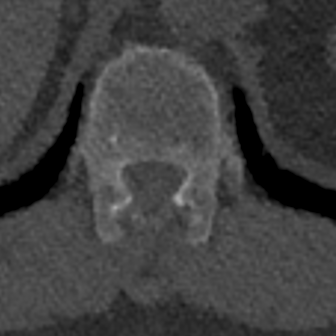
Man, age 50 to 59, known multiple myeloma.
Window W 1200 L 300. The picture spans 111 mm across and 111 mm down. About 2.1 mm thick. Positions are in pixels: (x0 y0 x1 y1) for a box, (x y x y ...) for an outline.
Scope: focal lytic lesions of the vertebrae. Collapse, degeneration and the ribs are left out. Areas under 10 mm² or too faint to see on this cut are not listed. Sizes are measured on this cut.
Spine CT, axial close-up, virtual monoenergetic reconstruction at 80 keV; unenhanced low-dose dual-energy scan.
The slice lies in the thoracic spine.
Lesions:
No lytic lesion was outlined on this cut.